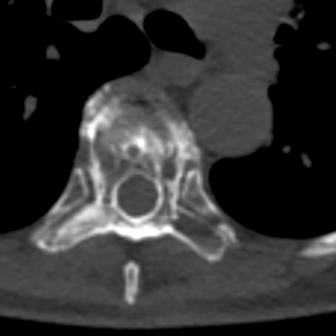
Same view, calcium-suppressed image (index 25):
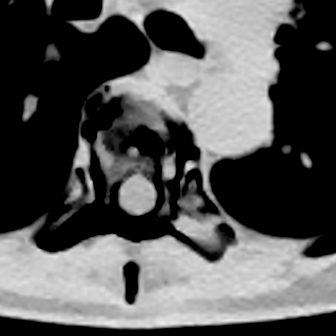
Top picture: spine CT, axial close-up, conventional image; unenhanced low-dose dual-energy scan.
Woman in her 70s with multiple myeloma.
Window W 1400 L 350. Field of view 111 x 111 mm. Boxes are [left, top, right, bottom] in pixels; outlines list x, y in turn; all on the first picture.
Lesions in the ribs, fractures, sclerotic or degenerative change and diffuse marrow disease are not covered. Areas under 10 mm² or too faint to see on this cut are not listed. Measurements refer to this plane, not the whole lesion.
Thoracic spine.
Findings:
Lytic lesion, 1.2 x 0.4 cm, in 2 parts (size of the first), [94, 133, 113, 167] and [164, 158, 175, 176].
Total: one lytic lesion.